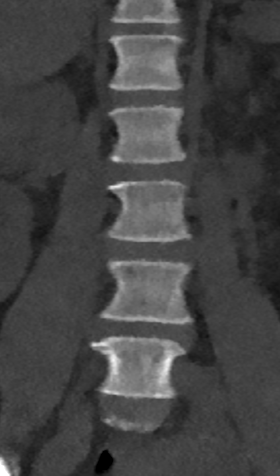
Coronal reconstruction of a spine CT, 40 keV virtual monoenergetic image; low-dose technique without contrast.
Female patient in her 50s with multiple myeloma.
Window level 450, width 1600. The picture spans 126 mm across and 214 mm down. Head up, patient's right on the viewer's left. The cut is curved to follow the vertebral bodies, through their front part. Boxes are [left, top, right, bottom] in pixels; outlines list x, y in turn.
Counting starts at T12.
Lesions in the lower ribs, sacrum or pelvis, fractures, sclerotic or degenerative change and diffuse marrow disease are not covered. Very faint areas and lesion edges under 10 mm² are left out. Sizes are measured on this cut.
Levels shown: T12 to L5.
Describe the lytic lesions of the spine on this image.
No focal lytic lesion is marked on this image.